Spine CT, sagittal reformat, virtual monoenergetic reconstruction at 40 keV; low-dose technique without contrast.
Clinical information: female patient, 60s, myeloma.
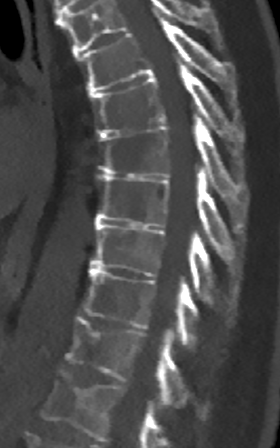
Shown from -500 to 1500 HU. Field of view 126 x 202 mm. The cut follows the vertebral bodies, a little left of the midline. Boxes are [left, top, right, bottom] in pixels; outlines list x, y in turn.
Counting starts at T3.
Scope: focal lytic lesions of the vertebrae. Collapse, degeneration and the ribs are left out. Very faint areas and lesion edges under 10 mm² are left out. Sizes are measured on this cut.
Levels shown: T3 to L1.
Lesions:
Lytic lesion, 12 x 7 mm, seen as 2 separate areas, of which the first was measured, [73, 15, 89, 40] and [94, 22, 103, 29]. Lytic lesion, 23 x 16 mm, seen as 3 separate areas, of which the first was measured, [111, 134, 154, 171], [127, 191, 144, 218] and [111, 182, 122, 195]. 4 x 3 mm lytic lesion, at [157, 188, 163, 197]. Lytic lesion, 16 x 7 mm, outline [133, 231, 137, 234, 137, 238, 130, 244, 127, 244, 127, 241, 124, 238, 121, 241, 121, 244, 116, 245, 113, 250, 109, 250, 105, 247, 105, 238, 111, 235, 122, 238]. Lytic lesion, 14 x 11 mm, at [92, 285, 116, 311].
In all, five lytic lesions on this image. The largest measures 23 x 16 mm.